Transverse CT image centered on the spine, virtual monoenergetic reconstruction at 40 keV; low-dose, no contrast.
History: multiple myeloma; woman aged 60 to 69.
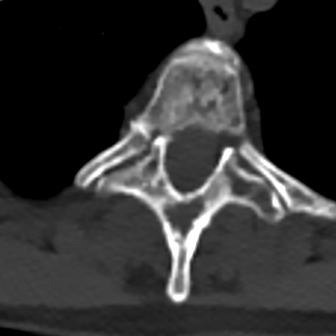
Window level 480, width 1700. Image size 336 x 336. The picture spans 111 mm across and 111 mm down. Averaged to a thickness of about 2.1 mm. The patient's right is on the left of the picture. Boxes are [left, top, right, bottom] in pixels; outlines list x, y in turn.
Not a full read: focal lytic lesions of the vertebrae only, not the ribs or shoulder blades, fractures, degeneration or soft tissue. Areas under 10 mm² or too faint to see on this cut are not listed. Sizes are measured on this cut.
Thoracic spine.
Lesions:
- Focal osteolytic lesion, 9 mm, at [151, 91, 168, 114].
- Focal osteolytic lesion, 8 mm, seen as 2 separate areas, of which the first was measured, [193, 100, 215, 117] and [190, 75, 203, 87].
- Focal osteolytic lesion, 5 mm, at [219, 80, 229, 93].
- Focal osteolytic lesion, 12 mm, outline [194, 198, 200, 202, 200, 211, 189, 220, 188, 229, 182, 232, 176, 224, 170, 221, 166, 211, 174, 209, 179, 204, 187, 204].